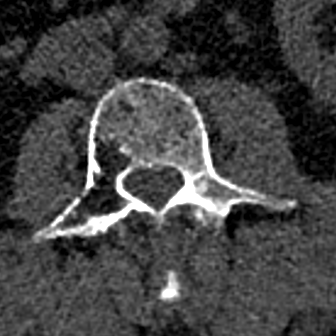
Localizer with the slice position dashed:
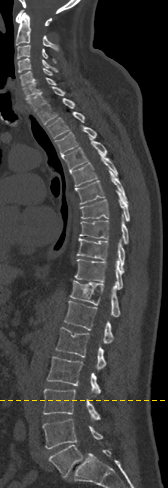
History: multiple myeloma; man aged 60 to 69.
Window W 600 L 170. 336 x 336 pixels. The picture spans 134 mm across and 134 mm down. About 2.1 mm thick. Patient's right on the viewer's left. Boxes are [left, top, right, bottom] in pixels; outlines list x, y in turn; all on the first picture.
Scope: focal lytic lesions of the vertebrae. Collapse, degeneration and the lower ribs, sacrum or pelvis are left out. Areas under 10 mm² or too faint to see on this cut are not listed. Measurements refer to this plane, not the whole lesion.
Top picture: axial CT slice, enlarged on the vertebra, conventional image; non-contrast, dual-layer spectral CT.
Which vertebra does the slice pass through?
Level: L3.
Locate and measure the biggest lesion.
Focal lytic lesion, 38 x 18 mm, outline [96, 137, 108, 145, 112, 142, 119, 154, 130, 160, 114, 175, 114, 190, 120, 199, 119, 206, 108, 213, 86, 211, 80, 222, 66, 224, 71, 217, 76, 216, 76, 207, 91, 190, 97, 188, 96, 182, 104, 174, 95, 158, 98, 145].
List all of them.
Focal lytic lesion, 38 x 18 mm, outline [96, 137, 108, 145, 112, 142, 119, 154, 130, 160, 114, 175, 114, 190, 120, 199, 119, 206, 108, 213, 86, 211, 80, 222, 66, 224, 71, 217, 76, 216, 76, 207, 91, 190, 97, 188, 96, 182, 104, 174, 95, 158, 98, 145].
Focal lytic lesion, 6 x 4 mm, at [120, 100, 133, 113].